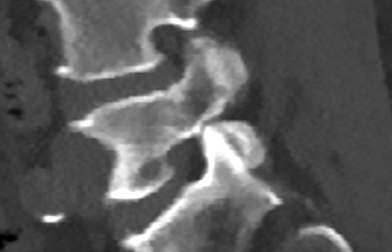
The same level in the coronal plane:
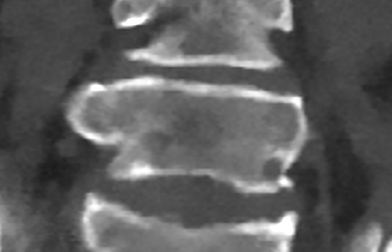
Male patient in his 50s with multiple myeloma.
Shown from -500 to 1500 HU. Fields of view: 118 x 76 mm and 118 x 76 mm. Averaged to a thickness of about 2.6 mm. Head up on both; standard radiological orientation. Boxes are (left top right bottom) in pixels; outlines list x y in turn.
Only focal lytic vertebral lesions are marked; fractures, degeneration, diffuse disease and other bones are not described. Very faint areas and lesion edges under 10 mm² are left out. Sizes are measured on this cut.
Two enlarged CT reformats of a vertebra, sagittal then coronal, virtual monoenergetic reconstruction at 40 keV; unenhanced low-dose dual-energy scan.
Lumbar spine.
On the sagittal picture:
Focal lytic lesion, 0.7 x 0.4 cm, at (141 160 160 179).
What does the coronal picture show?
Focal lytic lesion, 0.6 x 0.5 cm, at (263 161 278 178).
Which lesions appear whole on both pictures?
The lesion at (141 160 160 179) (sagittal) is the one at (263 161 278 178) (coronal): 6 mm front to back, 5 mm side to side, 6 mm tall.